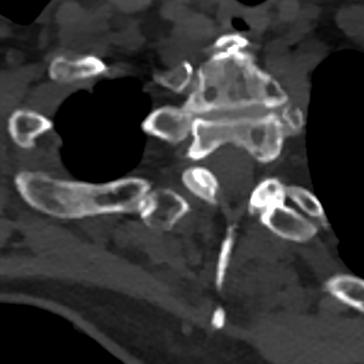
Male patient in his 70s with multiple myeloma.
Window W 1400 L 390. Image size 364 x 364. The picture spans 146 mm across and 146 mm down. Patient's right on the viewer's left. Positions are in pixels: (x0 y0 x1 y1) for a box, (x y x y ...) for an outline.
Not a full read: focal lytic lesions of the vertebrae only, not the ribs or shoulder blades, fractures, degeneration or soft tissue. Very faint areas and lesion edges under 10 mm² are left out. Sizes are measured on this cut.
Spine CT, axial close-up, monoenergetic 40 keV image; low-dose technique without contrast.
Cervical and thoracic spine.
The slice cuts parts of C7, T1, T2 and T3.
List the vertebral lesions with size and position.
Osteolytic lesion, 7 x 5 mm, at (203 87 216 100). 7 x 4 mm osteolytic lesion, at (265 82 279 95). 7 x 5 mm osteolytic lesion, at (251 128 264 144).
Total: three osteolytic lesions.